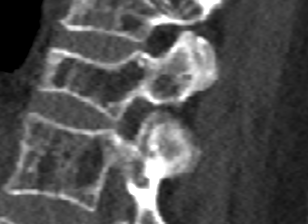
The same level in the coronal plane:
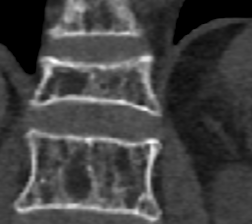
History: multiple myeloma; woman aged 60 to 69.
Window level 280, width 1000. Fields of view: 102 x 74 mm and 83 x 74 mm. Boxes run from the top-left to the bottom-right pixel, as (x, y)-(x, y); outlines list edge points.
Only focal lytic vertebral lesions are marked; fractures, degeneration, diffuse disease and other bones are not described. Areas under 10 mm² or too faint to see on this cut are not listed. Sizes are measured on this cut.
Sagittal and coronal CT close-ups of one vertebra, standard (polyenergetic) image; unenhanced low-dose dual-energy scan.
Region: thoracic and lumbar spine.
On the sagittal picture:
Focal lytic lesion, 8 by 5 mm, at (121, 15)-(143, 31).
Focal lytic lesion, 21 by 13 mm, seen as 2 separate areas, of which the first was measured, (83, 62)-(143, 104) and outline (66, 58) (73, 58) (75, 61) (59, 86) (54, 79) (58, 73) (58, 65).
Focal lytic lesion, 17 by 8 mm, seen as 2 separate areas, of which the first was measured, (76, 140)-(102, 186) and outline (56, 135) (60, 136) (60, 142) (52, 151) (56, 164) (48, 182) (40, 189) (38, 187) (38, 162) (52, 146) (52, 140).
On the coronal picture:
Focal lytic lesion, 11 by 9 mm, at (83, 2)-(117, 30).
Focal lytic lesion, 17 by 10 mm, at (41, 67)-(87, 99).
Focal lytic lesion, 24 by 17 mm, seen as 4 separate areas, of which the first was measured, outline (95, 144) (99, 145) (99, 150) (103, 154) (113, 154) (119, 147) (127, 150) (133, 174) (138, 172) (136, 166) (142, 161) (146, 162) (140, 179) (140, 195) (135, 200) (134, 206) (129, 207) (124, 202) (127, 187) (121, 183) (123, 177) (114, 166) (111, 167) (112, 178) (108, 188) (110, 196) (103, 194) (106, 187) (106, 165) (94, 159) (91, 148), (59, 140)-(90, 198), (38, 138)-(50, 173) and (39, 185)-(52, 202).
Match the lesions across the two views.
The lesion at (121, 15)-(143, 31) (sagittal) is the one at (83, 2)-(117, 30) (coronal): 7 mm front to back, 11 mm side to side, 9 mm tall.